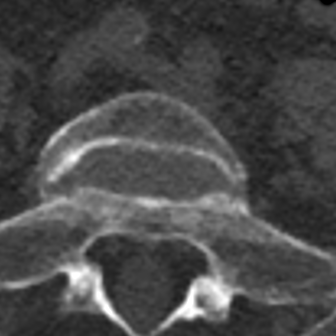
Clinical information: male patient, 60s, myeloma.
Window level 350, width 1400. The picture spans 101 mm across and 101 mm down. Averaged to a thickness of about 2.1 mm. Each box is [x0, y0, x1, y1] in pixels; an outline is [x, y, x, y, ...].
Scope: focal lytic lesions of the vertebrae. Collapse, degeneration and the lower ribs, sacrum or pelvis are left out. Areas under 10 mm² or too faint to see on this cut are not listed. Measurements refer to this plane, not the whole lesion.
Transverse CT image centered on the spine, conventional image; non-contrast, dual-layer spectral CT.
Lumbar spine.
This is L5.
L5 lies at [37, 93, 244, 180].
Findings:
No lytic lesion was outlined on this cut.